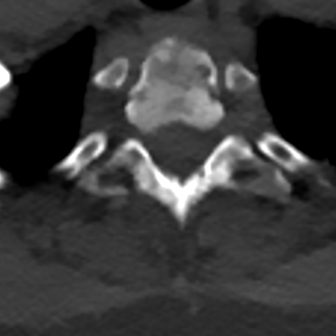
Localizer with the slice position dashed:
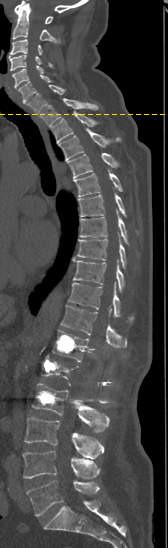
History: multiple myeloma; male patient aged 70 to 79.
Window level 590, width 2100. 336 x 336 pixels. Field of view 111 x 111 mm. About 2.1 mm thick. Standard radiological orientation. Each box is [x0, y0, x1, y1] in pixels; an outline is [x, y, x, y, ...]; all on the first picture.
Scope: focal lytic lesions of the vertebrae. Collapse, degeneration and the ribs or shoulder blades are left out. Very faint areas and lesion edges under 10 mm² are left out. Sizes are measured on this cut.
Top picture: spine CT, axial close-up, monoenergetic 40 keV image; low-dose, no contrast.
The slice cuts parts of T1 and T2.
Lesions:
| Label | Size on this cut | Position |
|---|---|---|
| lytic lesion | 5 mm | [196, 65, 210, 78] |